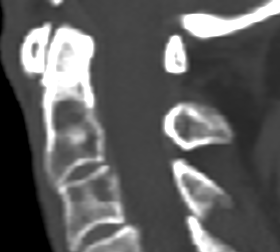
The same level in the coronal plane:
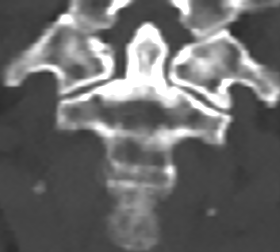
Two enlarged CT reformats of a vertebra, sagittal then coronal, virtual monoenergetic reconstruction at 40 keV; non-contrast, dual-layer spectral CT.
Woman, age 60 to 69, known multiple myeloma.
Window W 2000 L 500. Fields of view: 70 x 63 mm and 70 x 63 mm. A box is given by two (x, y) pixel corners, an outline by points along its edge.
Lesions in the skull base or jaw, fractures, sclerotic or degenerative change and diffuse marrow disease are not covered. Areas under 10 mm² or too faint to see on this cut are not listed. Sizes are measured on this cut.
Region: cervical spine.
The pictures are centered on C2. Neighbors in view: C1, C3 and C4.
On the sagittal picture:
| Finding | Size | Location |
|---|---|---|
| osteolytic lesion | 8 x 6 mm | (55, 101)-(81, 128) |
| osteolytic lesion | 6 x 4 mm | (93, 180)-(111, 201) |
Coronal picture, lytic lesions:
| Finding | Size | Location |
|---|---|---|
| osteolytic lesion | 18 x 7 mm | (100, 101)-(171, 128) |
| osteolytic lesion | 5 x 4 mm | (126, 142)-(140, 160) |
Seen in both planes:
The lesion at (55, 101)-(81, 128) (sagittal) is the one at (100, 101)-(171, 128) (coronal): 7 mm front to back, 18 mm side to side, 7 mm tall.